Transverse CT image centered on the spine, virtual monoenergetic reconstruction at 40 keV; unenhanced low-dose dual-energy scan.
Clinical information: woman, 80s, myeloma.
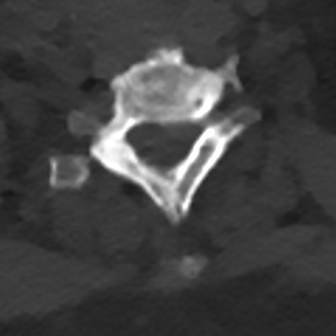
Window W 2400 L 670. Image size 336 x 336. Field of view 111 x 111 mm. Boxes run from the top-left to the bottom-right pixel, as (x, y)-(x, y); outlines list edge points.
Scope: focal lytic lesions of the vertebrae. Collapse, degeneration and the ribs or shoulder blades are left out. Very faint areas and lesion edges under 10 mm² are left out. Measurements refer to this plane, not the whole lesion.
Region: cervical and thoracic spine.
Levels in the slice: C6, C7 and T1.
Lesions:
No lytic lesion was outlined on this cut.